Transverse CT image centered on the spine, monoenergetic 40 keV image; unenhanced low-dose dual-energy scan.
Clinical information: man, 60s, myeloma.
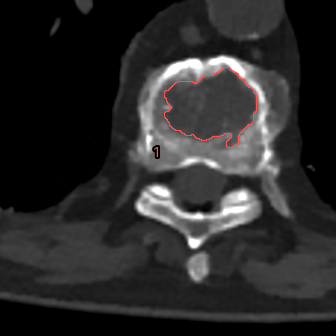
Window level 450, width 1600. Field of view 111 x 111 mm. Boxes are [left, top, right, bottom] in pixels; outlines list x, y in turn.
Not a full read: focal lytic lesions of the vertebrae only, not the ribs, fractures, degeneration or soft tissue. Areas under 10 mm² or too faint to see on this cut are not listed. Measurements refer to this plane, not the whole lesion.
Thoracic spine.
The slice cuts parts of T8, T9 and T10.
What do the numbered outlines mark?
1. Osteolytic lesion, 31 by 25 mm, outline [224, 68, 237, 74, 255, 95, 252, 121, 231, 146, 227, 145, 230, 132, 202, 139, 174, 128, 165, 116, 172, 108, 166, 91, 178, 82, 196, 84].